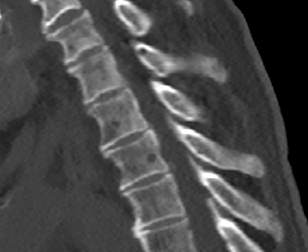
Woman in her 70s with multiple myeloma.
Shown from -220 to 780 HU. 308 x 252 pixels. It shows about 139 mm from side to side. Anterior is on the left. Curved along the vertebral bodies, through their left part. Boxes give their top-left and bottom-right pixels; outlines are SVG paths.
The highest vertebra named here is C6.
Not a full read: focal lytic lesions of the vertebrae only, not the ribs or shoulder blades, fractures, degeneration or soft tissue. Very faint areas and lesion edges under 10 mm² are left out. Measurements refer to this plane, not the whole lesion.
Sagittal reconstruction of a spine CT, virtual monoenergetic reconstruction at 80 keV; low-dose, no contrast.
The image shows C6 to T5.
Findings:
- 1.0 x 0.6 cm lytic lesion, at x1=105 y1=121 x2=119 y2=140.
- 0.6 x 0.4 cm lytic lesion, at x1=125 y1=164 x2=136 y2=173.
- 1.0 x 0.4 cm lytic lesion, at x1=137 y1=197 x2=156 y2=207.
- 0.7 x 0.5 cm lytic lesion, at x1=151 y1=235 x2=162 y2=249.